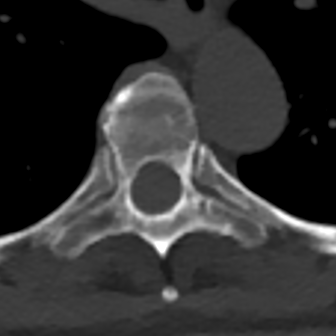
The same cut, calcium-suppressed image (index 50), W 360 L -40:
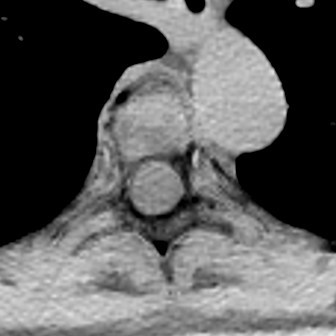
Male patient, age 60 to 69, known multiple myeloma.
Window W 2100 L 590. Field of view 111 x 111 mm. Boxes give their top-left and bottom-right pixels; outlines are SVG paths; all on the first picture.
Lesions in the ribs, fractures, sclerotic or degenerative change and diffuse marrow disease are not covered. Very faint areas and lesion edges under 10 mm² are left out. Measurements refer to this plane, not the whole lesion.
Top picture: transverse CT image centered on the spine, monoenergetic 40 keV image; non-contrast, dual-layer spectral CT.
Thoracic spine.
Recorded lesions:
No focal lytic lesion is marked on this image.